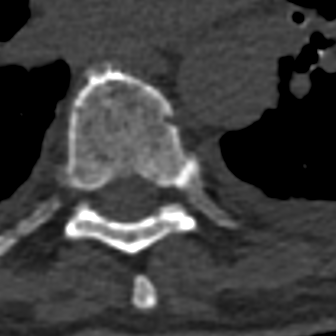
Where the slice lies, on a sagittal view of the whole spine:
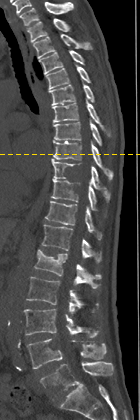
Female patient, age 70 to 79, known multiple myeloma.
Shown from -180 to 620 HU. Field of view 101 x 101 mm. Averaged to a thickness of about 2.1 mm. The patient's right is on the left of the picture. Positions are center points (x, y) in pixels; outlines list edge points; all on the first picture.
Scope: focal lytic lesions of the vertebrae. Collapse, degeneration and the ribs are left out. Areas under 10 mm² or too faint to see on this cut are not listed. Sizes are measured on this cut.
Top picture: axial CT slice, enlarged on the vertebra, standard (polyenergetic) image; low-dose technique without contrast.
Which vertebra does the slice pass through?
The slice cuts parts of T7 and T8.
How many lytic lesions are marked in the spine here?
Two focal lytic lesions.
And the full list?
Focal lytic lesion, 5 mm, at center (102, 155).
Focal lytic lesion, 9 mm, outline (122, 84) (132, 90) (136, 101) (135, 108) (126, 108) (121, 95) (116, 98) (108, 97) (115, 87).